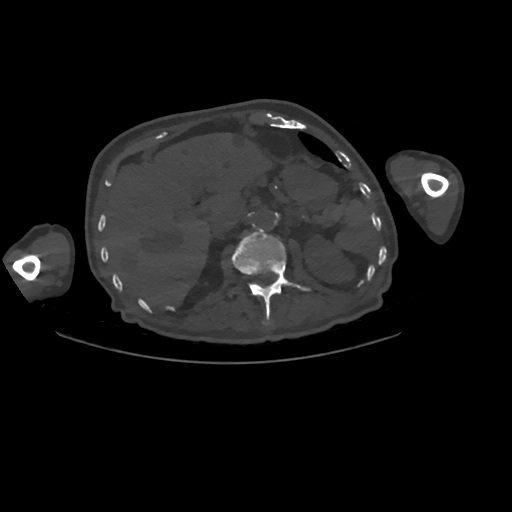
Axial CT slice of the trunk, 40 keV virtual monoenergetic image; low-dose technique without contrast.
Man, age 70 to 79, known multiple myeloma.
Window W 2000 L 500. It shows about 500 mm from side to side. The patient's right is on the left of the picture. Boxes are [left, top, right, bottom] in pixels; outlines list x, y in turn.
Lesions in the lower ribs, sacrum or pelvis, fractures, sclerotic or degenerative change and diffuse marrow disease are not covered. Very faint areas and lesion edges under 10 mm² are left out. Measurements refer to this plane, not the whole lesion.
The slice lies in the lumbar spine.
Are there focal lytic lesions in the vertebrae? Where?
No lytic lesion is recorded on this cut.